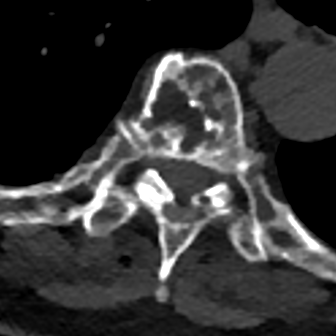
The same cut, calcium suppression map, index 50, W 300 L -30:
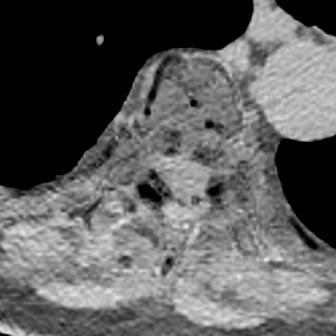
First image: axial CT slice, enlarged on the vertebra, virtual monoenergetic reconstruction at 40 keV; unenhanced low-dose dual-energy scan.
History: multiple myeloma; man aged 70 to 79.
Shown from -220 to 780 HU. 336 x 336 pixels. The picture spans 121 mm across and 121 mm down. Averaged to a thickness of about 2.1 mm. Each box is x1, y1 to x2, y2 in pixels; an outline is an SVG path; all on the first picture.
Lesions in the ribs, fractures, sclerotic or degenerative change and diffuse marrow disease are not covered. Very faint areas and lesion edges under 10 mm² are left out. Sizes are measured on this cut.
Region: thoracic spine.
The slice cuts parts of T7 and T8.
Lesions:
Osteolytic lesion, 34 by 26 mm, in 3 parts (size of the first), outline M219 77L228 86L212 97V107L220 113V118L205 115L201 121L206 131L215 133L213 141H200L190 151L183 152L180 149L183 132L178 127L171 124L151 130L143 127V121L153 115V103L163 82L171 80L187 96L188 105L202 112L205 105L199 95L210 89Z, x1=186 y1=66 x2=212 y2=81 and x1=151 y1=134 x2=166 y2=146.
In all, one osteolytic lesion on this image.